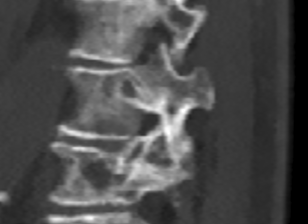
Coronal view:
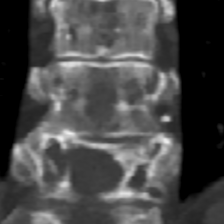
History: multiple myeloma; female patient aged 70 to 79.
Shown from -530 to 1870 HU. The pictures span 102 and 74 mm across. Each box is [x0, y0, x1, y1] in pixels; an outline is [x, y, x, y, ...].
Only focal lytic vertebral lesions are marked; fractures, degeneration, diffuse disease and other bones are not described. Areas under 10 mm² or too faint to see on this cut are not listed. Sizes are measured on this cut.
Sagittal and coronal CT close-ups of one vertebra, virtual monoenergetic reconstruction at 40 keV; low-dose technique without contrast.
The pictures show the thoracic spine.
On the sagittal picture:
| Label | Size on this cut | Position |
|---|---|---|
| focal osteolytic lesion | 6 mm | [102, 77, 113, 94] |
| focal osteolytic lesion | 6 mm | [123, 80, 134, 97] |
| focal osteolytic lesion | 13 mm | [80, 158, 117, 189] |
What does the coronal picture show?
| Label | Size on this cut | Position |
|---|---|---|
| focal osteolytic lesion | 6 mm | [69, 25, 77, 42] |
| focal osteolytic lesion | 7 mm | [96, 34, 115, 46] |
| focal osteolytic lesion | 14 mm | in 2 parts (size of the first), [43, 144, 62, 184] and [128, 168, 145, 191] |